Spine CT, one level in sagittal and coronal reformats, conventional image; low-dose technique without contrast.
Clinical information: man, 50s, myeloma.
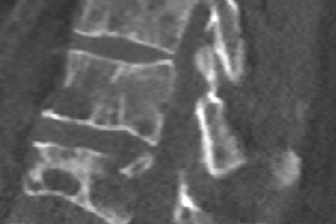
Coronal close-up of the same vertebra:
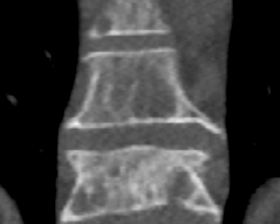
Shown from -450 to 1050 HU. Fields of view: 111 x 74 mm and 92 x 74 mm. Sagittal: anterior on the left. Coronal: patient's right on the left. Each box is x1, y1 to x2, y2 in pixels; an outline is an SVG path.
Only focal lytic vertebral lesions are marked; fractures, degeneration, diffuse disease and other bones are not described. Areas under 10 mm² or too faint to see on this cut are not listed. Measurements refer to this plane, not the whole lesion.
The pictures show the thoracic spine.
Centered on T11. Neighbors in view: T10 and T12.
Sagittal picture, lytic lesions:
Partly shown focal lytic lesion, in 3 parts, outline M125 0H136L138 8L125 10L121 24L117 29H111L107 25L110 13L114 12Z, x1=160 y1=14 x2=174 y2=29 and x1=148 y1=0 x2=165 y2=9.
19 by 12 mm focal lytic lesion, outline M89 69L97 72V81L88 92L91 112L85 118H74L58 113L54 105L57 98L65 89L82 86Z.
7 by 5 mm focal lytic lesion, at x1=134 y1=119 x2=153 y2=135.
12 by 7 mm focal lytic lesion, at x1=45 y1=170 x2=76 y2=193.
19 by 15 mm focal lytic lesion, at x1=92 y1=160 x2=138 y2=209.
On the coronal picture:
- 6 by 4 mm focal lytic lesion, at x1=98 y1=16 x2=110 y2=33.
- 11 by 5 mm focal lytic lesion, at x1=111 y1=76 x2=131 y2=107.
- 18 by 13 mm focal lytic lesion, at x1=132 y1=66 x2=172 y2=116.
- 13 by 8 mm focal lytic lesion, at x1=73 y1=182 x2=104 y2=213.
- 9 by 7 mm focal lytic lesion, at x1=169 y1=172 x2=189 y2=198.
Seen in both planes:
Sagittal x1=54 y1=69 x2=97 y2=118 matches coronal x1=132 y1=66 x2=172 y2=116; AP 14 mm, transverse 13 mm, craniocaudal 17 mm.
The lesion at x1=92 y1=160 x2=138 y2=209 (sagittal) is the one at x1=169 y1=172 x2=189 y2=198 (coronal): 15 mm front to back, 7 mm side to side, 16 mm tall.